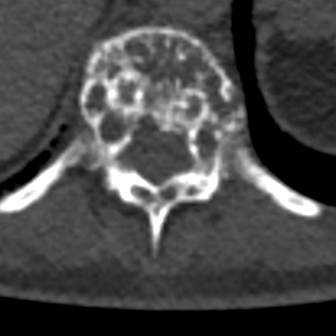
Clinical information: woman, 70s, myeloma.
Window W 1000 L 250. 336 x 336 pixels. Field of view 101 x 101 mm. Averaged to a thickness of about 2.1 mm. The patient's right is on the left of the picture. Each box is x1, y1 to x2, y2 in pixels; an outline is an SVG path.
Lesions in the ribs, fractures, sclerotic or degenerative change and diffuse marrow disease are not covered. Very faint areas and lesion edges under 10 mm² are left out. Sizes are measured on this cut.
Axial CT slice, enlarged on the vertebra, conventional image; low-dose, no contrast.
Region: thoracic spine.
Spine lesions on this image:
25 by 13 mm focal osteolytic lesion, seen as 5 separate areas, of which the first was measured, outline M154 37H161L167 46H175L172 51L174 62L182 63L191 56H199L201 63L206 67L205 70H196L194 80L187 84L178 79L171 81L167 78L151 81L149 76L138 68L143 57L130 54L125 47L130 41L138 40L152 55L156 51Z, outline M210 73L217 77L218 94L230 103V113L225 117H220L209 103L205 82Z, outline M109 115H115L123 126V135L114 140H107L101 134V127Z, outline M98 85L103 87V109L89 110L88 97L92 89Z and outline M206 125L214 126V145L210 149L196 142L199 132Z.
In all, one focal osteolytic lesion on this image.